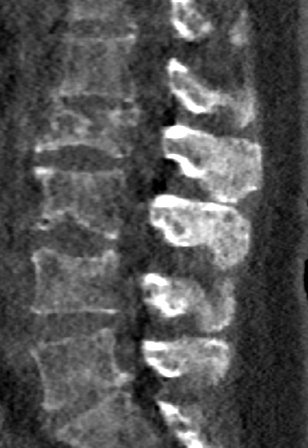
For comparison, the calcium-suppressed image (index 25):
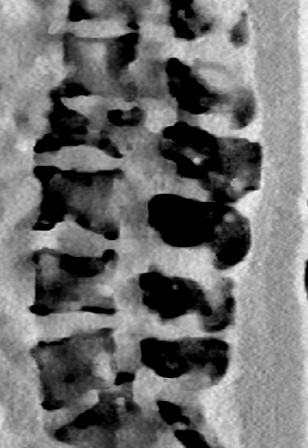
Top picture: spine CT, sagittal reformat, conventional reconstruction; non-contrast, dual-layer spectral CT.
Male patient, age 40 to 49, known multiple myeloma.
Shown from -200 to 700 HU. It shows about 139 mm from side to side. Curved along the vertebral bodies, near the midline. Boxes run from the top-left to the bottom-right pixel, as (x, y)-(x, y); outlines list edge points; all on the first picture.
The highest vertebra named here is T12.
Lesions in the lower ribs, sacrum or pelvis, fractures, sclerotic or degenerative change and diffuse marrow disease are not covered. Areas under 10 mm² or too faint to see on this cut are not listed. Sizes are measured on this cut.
Levels shown: T12 to L5.
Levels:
T12: (68, 0)-(245, 43); L1: (57, 34)-(255, 126); L2: (35, 105)-(260, 202); L3: (35, 168)-(249, 267); L4: (30, 248)-(234, 329); L5: (31, 328)-(231, 409)
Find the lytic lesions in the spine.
Lytic lesion, 0.8 x 0.5 cm, at (64, 62)-(75, 77). 1.1 x 0.8 cm lytic lesion, at (40, 254)-(58, 276). Lytic lesion, 0.8 x 0.5 cm, at (96, 284)-(112, 295). Lytic lesion, 1.0 x 0.7 cm, at (95, 354)-(110, 372).
Summary: four lytic lesions. Largest: 1.1 x 0.8 cm.